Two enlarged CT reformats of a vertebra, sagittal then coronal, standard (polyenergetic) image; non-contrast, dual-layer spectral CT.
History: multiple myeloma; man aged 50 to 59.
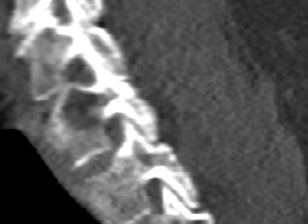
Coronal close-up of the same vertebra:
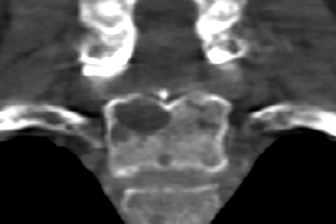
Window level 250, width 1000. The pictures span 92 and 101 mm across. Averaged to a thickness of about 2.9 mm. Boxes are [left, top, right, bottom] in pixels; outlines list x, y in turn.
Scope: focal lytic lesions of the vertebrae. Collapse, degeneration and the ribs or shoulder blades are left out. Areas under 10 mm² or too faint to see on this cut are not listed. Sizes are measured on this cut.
The pictures show the cervical and thoracic spine.
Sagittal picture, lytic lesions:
13 mm lytic lesion, at [63, 92, 98, 129].
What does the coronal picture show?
Lytic lesion, 19 mm, at [111, 102, 169, 143]. Lytic lesion, 6 mm, at [196, 118, 214, 129]. Partly visible lytic lesion, at [151, 214, 165, 223].
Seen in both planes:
The lesion at [63, 92, 98, 129] (sagittal) is the one at [111, 102, 169, 143] (coronal): 11 mm front to back, 18 mm side to side, 12 mm tall.